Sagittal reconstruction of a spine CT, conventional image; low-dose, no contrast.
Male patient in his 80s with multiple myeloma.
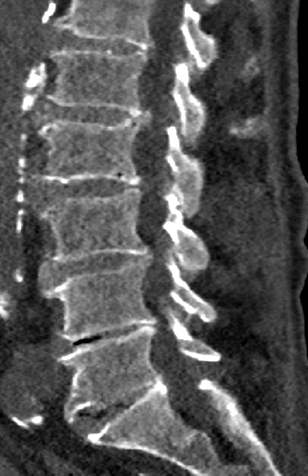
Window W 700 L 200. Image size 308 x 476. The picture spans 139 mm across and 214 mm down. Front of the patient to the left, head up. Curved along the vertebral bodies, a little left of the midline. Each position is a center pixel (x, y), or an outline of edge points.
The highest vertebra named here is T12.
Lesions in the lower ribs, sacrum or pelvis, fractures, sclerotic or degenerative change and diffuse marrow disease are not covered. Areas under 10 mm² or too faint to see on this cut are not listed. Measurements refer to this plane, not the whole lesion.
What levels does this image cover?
The image shows T12 to L5.
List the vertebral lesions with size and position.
No focal lytic lesion is marked on this image.